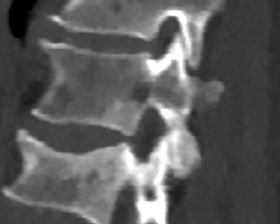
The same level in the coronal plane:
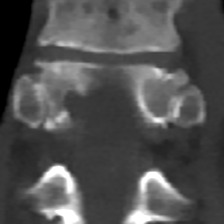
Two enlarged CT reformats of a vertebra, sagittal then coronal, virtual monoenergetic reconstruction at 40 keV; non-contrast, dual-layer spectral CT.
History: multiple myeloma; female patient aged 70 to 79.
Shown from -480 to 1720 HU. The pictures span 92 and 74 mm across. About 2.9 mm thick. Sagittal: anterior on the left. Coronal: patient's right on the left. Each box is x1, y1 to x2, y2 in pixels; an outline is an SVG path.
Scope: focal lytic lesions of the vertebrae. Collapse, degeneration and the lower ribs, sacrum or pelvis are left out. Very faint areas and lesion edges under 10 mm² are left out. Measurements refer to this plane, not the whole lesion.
Thoracic and lumbar spine.
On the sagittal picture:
6 mm focal osteolytic lesion, at x1=55 y1=87 x2=71 y2=103. Focal osteolytic lesion, 6 mm, at x1=132 y1=82 x2=149 y2=97.
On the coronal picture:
6 mm focal osteolytic lesion, at x1=64 y1=90 x2=77 y2=105.
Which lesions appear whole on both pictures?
The lesion at x1=132 y1=82 x2=149 y2=97 (sagittal) is the one at x1=64 y1=90 x2=77 y2=105 (coronal): 6 mm front to back, 4 mm side to side, 5 mm tall.